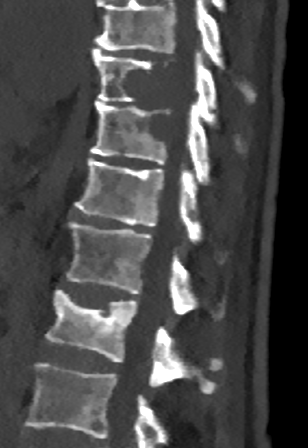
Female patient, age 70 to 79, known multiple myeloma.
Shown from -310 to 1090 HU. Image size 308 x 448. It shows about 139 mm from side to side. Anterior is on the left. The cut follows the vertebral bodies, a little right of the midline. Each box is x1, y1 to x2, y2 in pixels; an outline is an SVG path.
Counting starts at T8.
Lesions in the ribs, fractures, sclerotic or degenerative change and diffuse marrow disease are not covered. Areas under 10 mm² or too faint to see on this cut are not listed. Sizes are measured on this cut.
Spine CT, sagittal reformat, virtual monoenergetic reconstruction at 40 keV; unenhanced low-dose dual-energy scan.
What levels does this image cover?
The image shows T8 to L2.
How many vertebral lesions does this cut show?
Five osteolytic lesions.
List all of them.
- Osteolytic lesion, 3.3 x 1.4 cm, seen as 2 separate areas, of which the first was measured, outline M158 60L162 61L164 66L178 60L189 62L191 76L185 81L171 85L153 86L148 90V95L143 98L127 95L122 85L125 74L139 68L149 73L153 68V63Z and x1=106 y1=80 x2=119 y2=96.
- Osteolytic lesion, 0.8 x 0.5 cm, at x1=108 y1=120 x2=118 y2=136.
- Osteolytic lesion, 1.3 x 0.8 cm, at x1=149 y1=114 x2=167 y2=140.
- Osteolytic lesion, 1.3 x 0.8 cm, at x1=79 y1=235 x2=95 y2=263.
- Osteolytic lesion, 0.6 x 0.5 cm, at x1=90 y1=420 x2=102 y2=431.